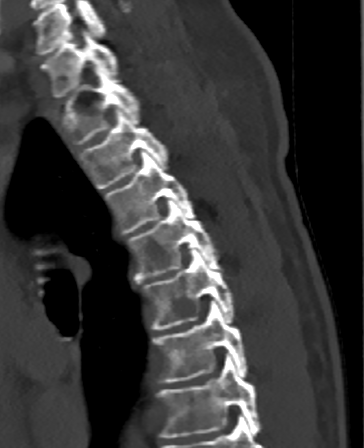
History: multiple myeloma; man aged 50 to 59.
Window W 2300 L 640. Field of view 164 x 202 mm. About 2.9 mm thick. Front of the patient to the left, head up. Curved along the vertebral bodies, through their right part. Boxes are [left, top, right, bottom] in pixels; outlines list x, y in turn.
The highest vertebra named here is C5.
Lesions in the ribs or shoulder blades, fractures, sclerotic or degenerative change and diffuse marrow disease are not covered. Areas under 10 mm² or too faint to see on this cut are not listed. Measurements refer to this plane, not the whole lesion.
Sagittal reconstruction of a spine CT, virtual monoenergetic reconstruction at 40 keV; non-contrast, dual-layer spectral CT.
The image shows C5 to T8.
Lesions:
- 13 x 10 mm lytic lesion, at [75, 91, 97, 115].
- 5 x 3 mm lytic lesion, at [75, 129, 82, 139].
- 4 x 4 mm lytic lesion, at [88, 153, 96, 161].
- 9 x 5 mm lytic lesion, at [98, 167, 115, 180].
- 6 x 2 mm lytic lesion, at [120, 161, 132, 165].
- 8 x 7 mm lytic lesion, at [122, 210, 139, 227].
- 14 x 11 mm lytic lesion, at [144, 240, 169, 270].
- 14 x 10 mm lytic lesion, at [171, 296, 195, 318].
- 11 x 5 mm lytic lesion, in 2 parts (size of the first), [189, 362, 211, 372] and [175, 372, 187, 376].
- 11 x 8 mm lytic lesion, at [176, 414, 197, 432].